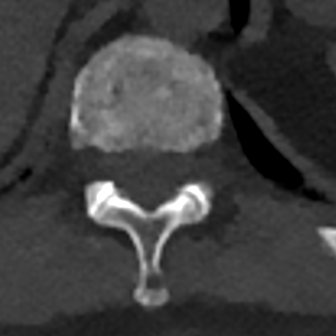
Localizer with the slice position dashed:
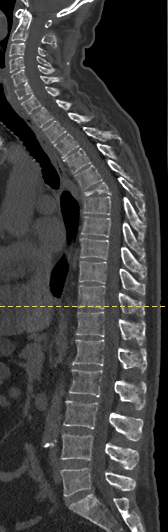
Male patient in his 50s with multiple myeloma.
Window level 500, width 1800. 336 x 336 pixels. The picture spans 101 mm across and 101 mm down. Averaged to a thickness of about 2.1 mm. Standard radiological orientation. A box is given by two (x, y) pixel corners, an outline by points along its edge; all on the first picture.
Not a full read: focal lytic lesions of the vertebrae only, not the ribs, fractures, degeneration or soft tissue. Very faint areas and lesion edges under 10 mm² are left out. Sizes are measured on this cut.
Top picture: axial CT slice, enlarged on the vertebra, monoenergetic 40 keV image; non-contrast, dual-layer spectral CT.
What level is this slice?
Levels in the slice: T11 and T12.
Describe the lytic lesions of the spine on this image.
No focal lytic lesion is marked on this image.